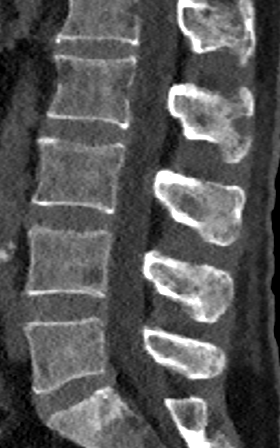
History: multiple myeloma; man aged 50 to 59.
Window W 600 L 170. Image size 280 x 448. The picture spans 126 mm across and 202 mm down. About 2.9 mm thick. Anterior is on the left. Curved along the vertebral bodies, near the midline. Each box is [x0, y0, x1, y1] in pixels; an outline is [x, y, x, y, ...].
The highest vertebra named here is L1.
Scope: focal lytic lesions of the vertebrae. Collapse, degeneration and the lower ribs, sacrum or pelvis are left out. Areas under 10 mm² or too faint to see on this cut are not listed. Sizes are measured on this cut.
Spine CT, sagittal reformat, 80 keV virtual monoenergetic image; low-dose, no contrast.
Vertebrae in view: L1 to L5.
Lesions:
| Finding | Size | Location |
|---|---|---|
| focal osteolytic lesion | 5 by 3 mm | [71, 22, 78, 32] |
| focal osteolytic lesion | 8 by 5 mm | [60, 61, 72, 76] |
| focal osteolytic lesion | 12 by 5 mm | [113, 67, 130, 89] |
| focal osteolytic lesion | 10 by 7 mm | [233, 118, 250, 135] |
| focal osteolytic lesion | 5 by 3 mm | [88, 188, 97, 195] |
| focal osteolytic lesion | 9 by 8 mm | [84, 266, 100, 283] |
| focal osteolytic lesion | 7 by 4 mm | [40, 364, 48, 377] |